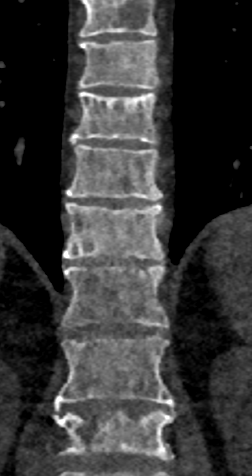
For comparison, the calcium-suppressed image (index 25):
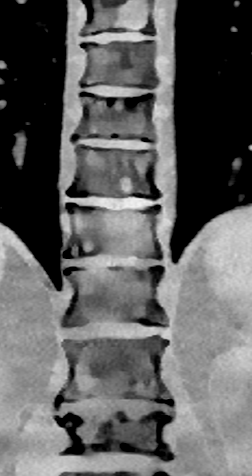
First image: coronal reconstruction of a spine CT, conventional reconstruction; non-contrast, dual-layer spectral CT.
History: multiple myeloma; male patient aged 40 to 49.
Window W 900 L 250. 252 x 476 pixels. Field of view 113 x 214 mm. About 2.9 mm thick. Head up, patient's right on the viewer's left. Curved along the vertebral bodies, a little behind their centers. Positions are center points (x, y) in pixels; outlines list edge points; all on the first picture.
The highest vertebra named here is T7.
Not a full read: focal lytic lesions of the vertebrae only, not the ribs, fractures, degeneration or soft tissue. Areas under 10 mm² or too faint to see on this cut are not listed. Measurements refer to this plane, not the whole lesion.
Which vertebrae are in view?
Levels shown: T7 to L3.
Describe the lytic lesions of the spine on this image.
- Partly shown focal lytic lesion, at center (130, 14).
- 8 x 5 mm focal lytic lesion, at center (125, 184).
- 8 x 4 mm focal lytic lesion, at center (78, 221).
- 6 x 5 mm focal lytic lesion, at center (88, 245).
- 5 x 4 mm focal lytic lesion, at center (140, 311).
- 12 x 8 mm focal lytic lesion, at center (88, 384).
- 8 x 6 mm focal lytic lesion, at center (141, 387).
- 12 x 8 mm focal lytic lesion, at center (86, 430).